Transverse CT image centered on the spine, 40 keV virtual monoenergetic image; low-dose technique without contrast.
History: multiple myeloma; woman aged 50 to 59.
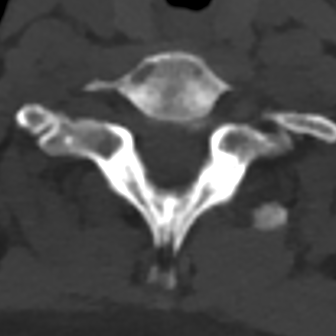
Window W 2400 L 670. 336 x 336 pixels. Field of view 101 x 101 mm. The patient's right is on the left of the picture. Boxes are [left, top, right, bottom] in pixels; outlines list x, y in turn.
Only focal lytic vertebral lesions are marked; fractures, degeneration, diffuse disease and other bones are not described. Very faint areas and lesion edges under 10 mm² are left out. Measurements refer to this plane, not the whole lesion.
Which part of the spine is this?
Region: cervical and thoracic spine.
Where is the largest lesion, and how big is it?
Focal lytic lesion, 8 x 4 mm, at [132, 65, 155, 80].